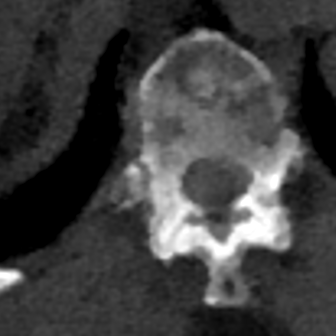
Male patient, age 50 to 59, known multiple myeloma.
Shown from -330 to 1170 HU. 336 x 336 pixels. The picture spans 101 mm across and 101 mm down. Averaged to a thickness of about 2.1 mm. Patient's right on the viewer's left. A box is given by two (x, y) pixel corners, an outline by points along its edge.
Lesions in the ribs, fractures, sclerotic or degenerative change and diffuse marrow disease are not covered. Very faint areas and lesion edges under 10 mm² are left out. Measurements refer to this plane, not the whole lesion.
Transverse CT image centered on the spine, virtual monoenergetic reconstruction at 40 keV; non-contrast, dual-layer spectral CT.
Thoracic spine.
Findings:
[{"label": "osteolytic lesion", "size": "8 by 6 mm", "location": "(158, 119)-(181, 141)"},
{"label": "osteolytic lesion", "size": "14 by 10 mm", "location": "outline (179, 49) (200, 52) (197, 62) (188, 69) (185, 78) (188, 85) (186, 92) (179, 91) (173, 79) (167, 76) (160, 77)"},
{"label": "osteolytic lesion", "size": "6 by 4 mm", "location": "(226, 101)-(243, 114)"}]